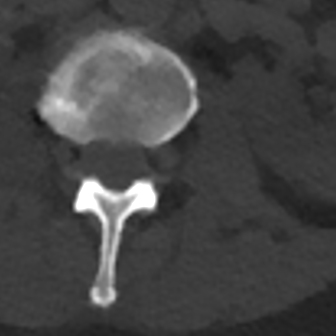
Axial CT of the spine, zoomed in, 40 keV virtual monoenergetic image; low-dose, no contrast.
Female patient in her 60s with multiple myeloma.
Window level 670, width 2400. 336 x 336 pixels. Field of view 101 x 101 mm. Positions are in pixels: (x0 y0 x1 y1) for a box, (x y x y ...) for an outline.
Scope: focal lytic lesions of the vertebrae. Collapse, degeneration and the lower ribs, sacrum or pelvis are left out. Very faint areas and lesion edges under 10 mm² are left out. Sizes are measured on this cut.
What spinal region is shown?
The slice lies in the lumbar spine.
The slice passes through L2.
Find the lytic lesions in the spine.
No focal lytic lesion is marked on this image.